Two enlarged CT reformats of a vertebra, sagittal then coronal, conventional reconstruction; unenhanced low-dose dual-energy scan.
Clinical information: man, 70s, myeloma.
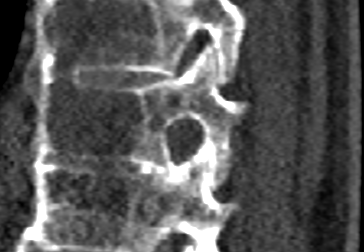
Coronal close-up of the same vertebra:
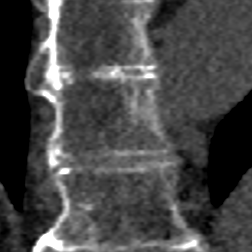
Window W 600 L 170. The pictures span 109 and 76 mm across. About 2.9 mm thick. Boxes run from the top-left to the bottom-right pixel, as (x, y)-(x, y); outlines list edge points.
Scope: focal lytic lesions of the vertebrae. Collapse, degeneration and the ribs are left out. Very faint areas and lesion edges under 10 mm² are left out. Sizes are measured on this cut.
Thoracic spine.
Centered on T10. Neighbors in view: T9 and T11.
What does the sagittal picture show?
Partly visible lytic lesion, outline (60, 0) (99, 1) (118, 19) (150, 12) (156, 31) (152, 36) (121, 28) (116, 40) (82, 51) (70, 66) (70, 81) (79, 91) (95, 90) (101, 98) (130, 94) (136, 100) (140, 119) (127, 133) (127, 154) (53, 147) (47, 108) (50, 85) (58, 80) (53, 75) (56, 50) (63, 41) (48, 34) (47, 26). 26 x 17 mm lytic lesion, outline (87, 161) (129, 162) (111, 173) (116, 181) (123, 184) (127, 193) (125, 215) (112, 216) (97, 207) (77, 208) (64, 193) (55, 199) (51, 197) (50, 179) (57, 172) (65, 172) (70, 177) (88, 174) (94, 180) (98, 174) (83, 163).
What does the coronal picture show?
Partly visible lytic lesion, outline (85, 0) (117, 5) (109, 11) (120, 21) (120, 52) (115, 61) (90, 73) (115, 89) (123, 112) (112, 126) (115, 137) (107, 141) (100, 131) (89, 149) (73, 153) (66, 146) (63, 111) (65, 91) (77, 80) (72, 75) (72, 55) (59, 39) (59, 10) (67, 2). 13 x 8 mm lytic lesion, at (68, 174)-(110, 201). 15 x 11 mm lytic lesion, at (129, 204)-(173, 239).
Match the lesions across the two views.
Sagittal (50, 161)-(129, 216) matches coronal (68, 174)-(110, 201); AP 24 mm, transverse 13 mm, craniocaudal 17 mm.